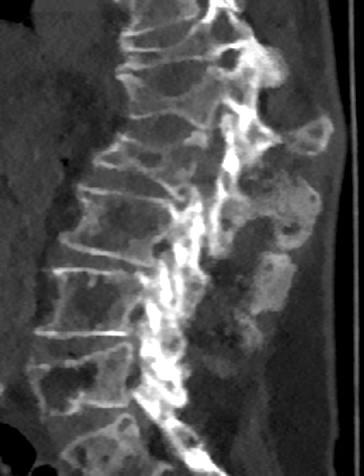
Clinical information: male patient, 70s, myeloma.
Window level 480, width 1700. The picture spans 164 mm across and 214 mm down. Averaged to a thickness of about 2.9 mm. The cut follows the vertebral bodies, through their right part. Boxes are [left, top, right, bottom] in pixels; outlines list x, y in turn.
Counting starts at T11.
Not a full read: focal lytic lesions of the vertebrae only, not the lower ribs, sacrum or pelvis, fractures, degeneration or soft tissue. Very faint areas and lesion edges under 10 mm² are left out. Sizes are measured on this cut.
Spine CT, sagittal reformat, monoenergetic 40 keV image; low-dose, no contrast.
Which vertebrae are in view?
Vertebrae in view: T11 to L5.
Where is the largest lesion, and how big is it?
2.8 x 1.9 cm focal lytic lesion, outline [87, 363, 97, 367, 97, 373, 93, 376, 96, 384, 95, 390, 79, 388, 74, 397, 66, 396, 64, 408, 61, 411, 57, 407, 49, 406, 41, 389, 40, 380, 54, 367, 77, 369].
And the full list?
- 0.6 x 0.4 cm focal lytic lesion, at [143, 52, 156, 60].
- 1.0 x 0.4 cm focal lytic lesion, at [139, 154, 160, 163].
- 2.6 x 1.4 cm focal lytic lesion, in 2 parts (size of the first), outline [122, 204, 125, 205, 125, 211, 121, 214, 127, 218, 159, 217, 156, 222, 151, 224, 156, 227, 156, 233, 141, 238, 134, 238, 125, 232, 104, 231, 104, 226, 110, 223, 109, 212, 112, 208, 119, 207] and [98, 237, 128, 246].
- 2.6 x 2.2 cm focal lytic lesion, outline [80, 272, 86, 272, 88, 276, 86, 284, 89, 287, 93, 287, 98, 276, 101, 276, 105, 283, 114, 286, 119, 297, 108, 309, 101, 322, 96, 323, 93, 328, 90, 328, 89, 319, 86, 316, 78, 311, 70, 312, 70, 306, 73, 305, 72, 297, 76, 289, 76, 285, 70, 282, 70, 276].
- 2.8 x 1.9 cm focal lytic lesion, outline [87, 363, 97, 367, 97, 373, 93, 376, 96, 384, 95, 390, 79, 388, 74, 397, 66, 396, 64, 408, 61, 411, 57, 407, 49, 406, 41, 389, 40, 380, 54, 367, 77, 369].